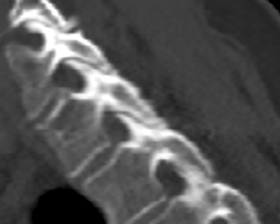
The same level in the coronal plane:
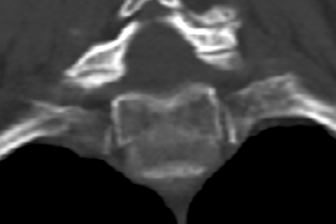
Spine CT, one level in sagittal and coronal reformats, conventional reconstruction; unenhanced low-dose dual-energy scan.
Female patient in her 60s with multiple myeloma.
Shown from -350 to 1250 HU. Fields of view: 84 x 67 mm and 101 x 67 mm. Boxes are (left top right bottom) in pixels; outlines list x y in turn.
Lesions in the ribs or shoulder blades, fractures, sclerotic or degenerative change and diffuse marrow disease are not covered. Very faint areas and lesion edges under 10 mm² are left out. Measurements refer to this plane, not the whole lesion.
Region: cervical and thoracic spine.
Centered on T1. Also in view: C6, C7, T2 and T3.
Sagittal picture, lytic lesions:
- 4 x 3 mm osteolytic lesion, at (23 61 34 72).
- 9 x 7 mm osteolytic lesion, at (55 104 80 132).
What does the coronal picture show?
7 x 5 mm osteolytic lesion, at (132 110 155 128).
10 x 9 mm osteolytic lesion, at (184 98 215 129).
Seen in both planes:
Sagittal (55 104 80 132) matches coronal (184 98 215 129).